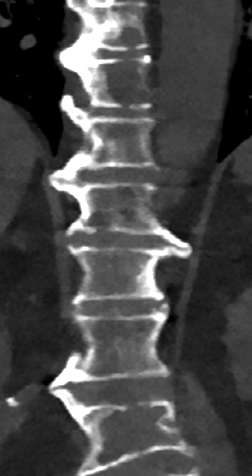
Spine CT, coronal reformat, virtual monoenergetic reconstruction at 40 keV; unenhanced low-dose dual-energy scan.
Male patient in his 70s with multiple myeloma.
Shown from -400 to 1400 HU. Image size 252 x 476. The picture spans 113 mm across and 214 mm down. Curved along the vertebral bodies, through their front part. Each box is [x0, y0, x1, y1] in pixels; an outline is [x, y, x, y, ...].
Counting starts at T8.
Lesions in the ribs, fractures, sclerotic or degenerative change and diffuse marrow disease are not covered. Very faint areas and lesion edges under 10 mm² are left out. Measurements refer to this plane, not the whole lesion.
Levels shown: T8 to L2.
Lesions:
[{"label": "focal lytic lesion", "size": "25 mm", "location": "outline [119, 62, 136, 62, 139, 64, 138, 67, 130, 67, 129, 70, 136, 75, 136, 78, 132, 79, 131, 82, 145, 95, 146, 99, 144, 101, 137, 104, 123, 105, 108, 93, 108, 75, 104, 65]"},
{"label": "focal lytic lesion", "size": "5 mm", "location": "[99, 151, 105, 160]"},
{"label": "focal lytic lesion", "size": "10 mm", "location": "[90, 211, 109, 226]"},
{"label": "focal lytic lesion", "size": "7 mm", "location": "in 2 parts (size of the first), [118, 187, 133, 199] and [120, 209, 133, 220]"},
{"label": "focal lytic lesion", "size": "38 mm", "location": "outline [134, 408, 163, 408, 154, 425, 165, 434, 167, 440, 156, 441, 143, 449, 130, 450, 101, 462, 97, 458, 103, 450, 104, 442, 101, 421, 115, 410, 128, 411]"}]